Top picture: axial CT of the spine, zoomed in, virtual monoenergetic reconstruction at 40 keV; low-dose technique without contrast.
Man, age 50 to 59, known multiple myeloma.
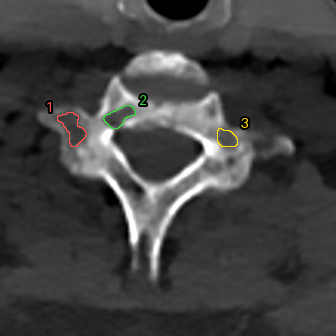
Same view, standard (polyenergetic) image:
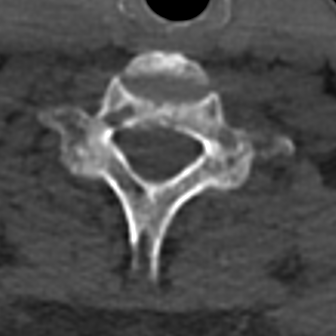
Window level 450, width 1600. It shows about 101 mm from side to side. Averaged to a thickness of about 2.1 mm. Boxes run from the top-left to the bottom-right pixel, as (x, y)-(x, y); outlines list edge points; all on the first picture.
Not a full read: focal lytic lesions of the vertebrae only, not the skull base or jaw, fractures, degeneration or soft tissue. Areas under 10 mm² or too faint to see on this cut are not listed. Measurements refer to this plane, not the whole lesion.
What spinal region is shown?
The slice lies in the cervical spine.
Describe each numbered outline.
1. 10 x 6 mm lytic lesion, outline (68, 113) (77, 116) (76, 126) (85, 133) (75, 145) (70, 142) (70, 132) (58, 119) (59, 116).
2. 9 x 5 mm lytic lesion, outline (125, 106) (131, 107) (134, 113) (125, 116) (117, 127) (112, 127) (105, 120) (105, 116).
3. 7 x 5 mm lytic lesion, at (218, 129)-(236, 145).